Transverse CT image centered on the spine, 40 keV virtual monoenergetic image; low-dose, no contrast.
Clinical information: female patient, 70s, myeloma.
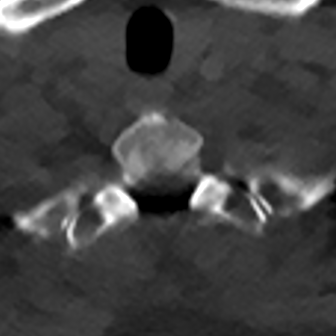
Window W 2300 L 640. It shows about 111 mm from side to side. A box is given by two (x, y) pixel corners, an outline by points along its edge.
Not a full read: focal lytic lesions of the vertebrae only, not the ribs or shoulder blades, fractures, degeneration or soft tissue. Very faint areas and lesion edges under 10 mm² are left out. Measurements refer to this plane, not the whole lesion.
The slice lies in the cervical and thoracic spine.
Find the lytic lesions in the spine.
No lytic lesion is recorded on this cut.